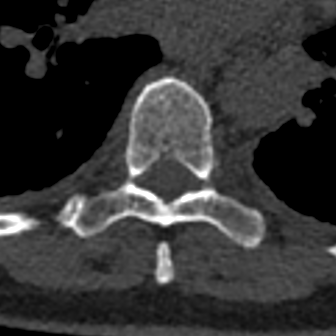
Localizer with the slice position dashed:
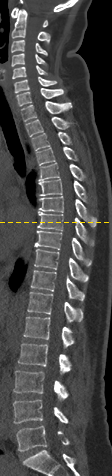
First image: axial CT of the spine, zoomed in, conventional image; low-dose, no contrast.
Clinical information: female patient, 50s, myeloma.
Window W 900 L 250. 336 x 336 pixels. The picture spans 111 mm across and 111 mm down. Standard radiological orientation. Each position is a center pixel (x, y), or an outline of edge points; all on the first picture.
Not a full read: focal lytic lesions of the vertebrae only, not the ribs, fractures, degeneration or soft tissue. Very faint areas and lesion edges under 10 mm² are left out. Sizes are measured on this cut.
The slice cuts parts of T7 and T8.
Findings:
No lytic lesion was outlined on this cut.